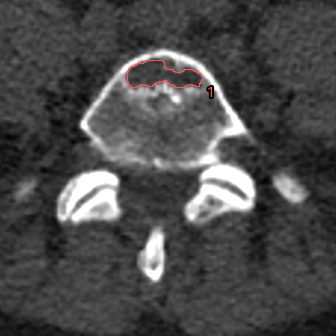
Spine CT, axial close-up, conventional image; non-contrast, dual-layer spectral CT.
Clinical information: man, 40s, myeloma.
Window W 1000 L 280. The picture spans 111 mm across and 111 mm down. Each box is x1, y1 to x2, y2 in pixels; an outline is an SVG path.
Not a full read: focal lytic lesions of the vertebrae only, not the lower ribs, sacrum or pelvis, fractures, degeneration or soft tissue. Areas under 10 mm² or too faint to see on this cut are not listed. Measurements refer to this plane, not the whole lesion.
Region: lumbar spine.
Level: L5.
The vertebra's cross-section is at x1=72 y1=49 x2=250 y2=281.
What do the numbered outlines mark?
1. 24 mm focal osteolytic lesion, outline M147 61H162L166 70L175 73L191 70L199 74L201 79L198 85L188 83L176 86L163 79L151 85L140 83L132 86L128 81L129 70Z.